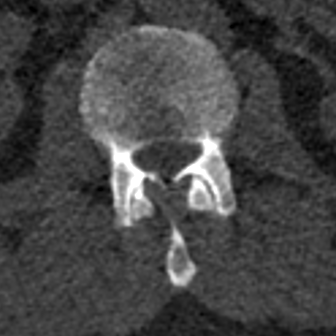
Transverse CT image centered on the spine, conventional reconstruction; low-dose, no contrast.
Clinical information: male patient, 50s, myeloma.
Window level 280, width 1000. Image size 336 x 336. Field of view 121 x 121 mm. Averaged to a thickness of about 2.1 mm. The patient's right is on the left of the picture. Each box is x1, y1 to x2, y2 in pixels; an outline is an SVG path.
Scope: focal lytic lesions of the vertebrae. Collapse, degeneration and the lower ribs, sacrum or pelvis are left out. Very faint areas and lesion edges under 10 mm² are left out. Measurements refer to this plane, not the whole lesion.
Lumbar spine.
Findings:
No lytic lesion is recorded on this cut.